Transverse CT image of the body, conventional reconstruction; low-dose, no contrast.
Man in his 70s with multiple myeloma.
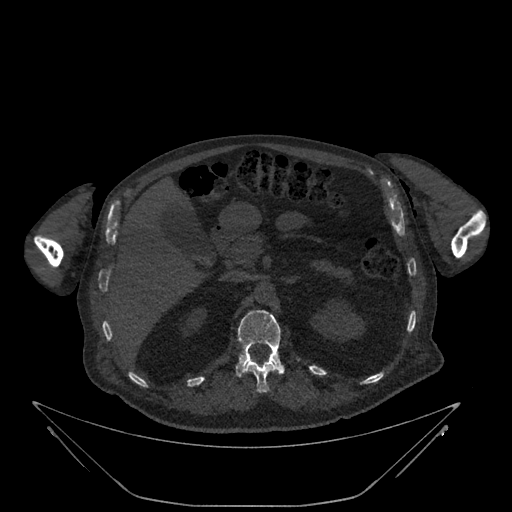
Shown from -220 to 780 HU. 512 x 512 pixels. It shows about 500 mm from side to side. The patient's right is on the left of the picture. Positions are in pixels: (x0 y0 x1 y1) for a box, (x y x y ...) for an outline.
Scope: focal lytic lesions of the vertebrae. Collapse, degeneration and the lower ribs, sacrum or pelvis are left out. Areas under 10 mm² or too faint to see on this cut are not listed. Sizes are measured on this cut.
Thoracic and lumbar spine.
Lesions:
No lytic lesion was outlined on this cut.